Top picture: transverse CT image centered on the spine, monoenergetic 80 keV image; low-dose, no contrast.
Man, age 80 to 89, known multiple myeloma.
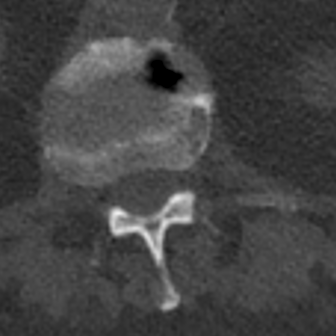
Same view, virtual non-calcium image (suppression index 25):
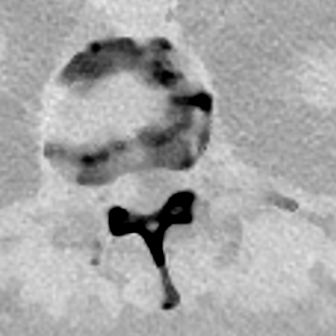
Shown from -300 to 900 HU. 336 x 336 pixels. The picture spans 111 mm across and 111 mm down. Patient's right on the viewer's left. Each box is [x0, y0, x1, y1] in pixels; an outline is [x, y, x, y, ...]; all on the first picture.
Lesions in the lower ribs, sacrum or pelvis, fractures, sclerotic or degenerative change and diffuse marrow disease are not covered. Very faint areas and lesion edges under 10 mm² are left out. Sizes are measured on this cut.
Region: lumbar spine.
The slice cuts parts of L1 and L2.
L1 lies at [44, 91, 212, 309].
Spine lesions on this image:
No lytic lesion is recorded on this cut.